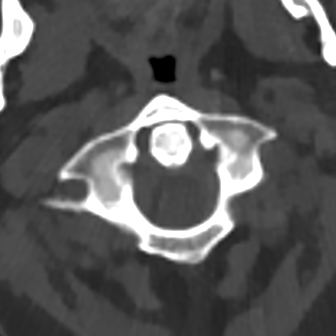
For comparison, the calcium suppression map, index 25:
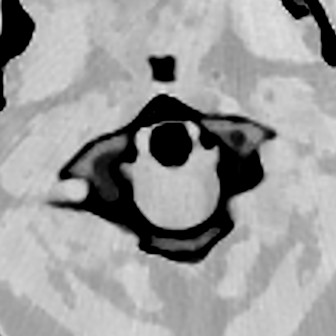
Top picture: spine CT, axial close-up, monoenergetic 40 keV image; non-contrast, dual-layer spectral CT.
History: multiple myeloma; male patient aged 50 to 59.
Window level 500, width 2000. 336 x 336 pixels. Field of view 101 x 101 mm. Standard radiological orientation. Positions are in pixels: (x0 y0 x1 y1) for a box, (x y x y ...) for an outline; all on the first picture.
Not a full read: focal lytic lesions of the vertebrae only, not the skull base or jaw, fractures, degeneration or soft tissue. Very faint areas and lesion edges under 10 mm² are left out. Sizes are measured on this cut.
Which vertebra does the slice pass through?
The slice cuts parts of C1 and C2.
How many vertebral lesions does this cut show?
No lytic lesion was outlined on this cut.